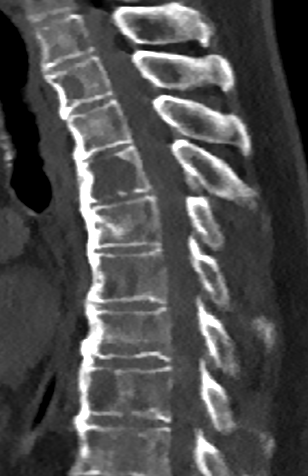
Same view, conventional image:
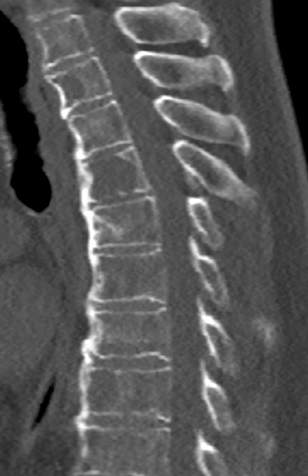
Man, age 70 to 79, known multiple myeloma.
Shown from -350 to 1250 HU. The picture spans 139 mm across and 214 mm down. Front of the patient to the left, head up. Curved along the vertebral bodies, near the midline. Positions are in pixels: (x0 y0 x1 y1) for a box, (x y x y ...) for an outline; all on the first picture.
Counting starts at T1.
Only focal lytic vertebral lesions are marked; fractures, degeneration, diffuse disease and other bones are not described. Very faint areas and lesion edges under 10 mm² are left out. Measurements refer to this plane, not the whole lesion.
Top picture: sagittal CT reformat of the spine, virtual monoenergetic reconstruction at 40 keV; low-dose, no contrast.
Vertebrae in view: T1 to T10.
Lesions:
| Label | Size on this cut | Position |
|---|---|---|
| osteolytic lesion | 0.7 x 0.5 cm | (76 35 87 50) |
| osteolytic lesion | 1.2 x 0.9 cm | (62 75 83 98) |
| osteolytic lesion | 0.5 x 0.3 cm | (91 62 98 71) |
| osteolytic lesion | 0.8 x 0.3 cm | (88 137 105 144) |
| osteolytic lesion | 1.2 x 0.5 cm | (107 107 120 132) |
| osteolytic lesion | 2.3 x 1.8 cm | outline (94 156 117 157 133 164 135 167 133 188 130 190 116 189 109 195 93 195 91 191 95 183 95 173 89 169 89 166 94 162) |
| osteolytic lesion | 0.5 x 0.3 cm | (132 225 141 234) |
| osteolytic lesion | 0.7 x 0.3 cm | (144 202 150 216) |
| osteolytic lesion | 0.9 x 0.6 cm | (106 277 118 297) |
| osteolytic lesion | 1.3 x 0.6 cm | (125 266 137 294) |
| osteolytic lesion | 0.6 x 0.5 cm | (144 314 155 326) |
| osteolytic lesion | 1.9 x 1.3 cm | (89 370 118 410) |
| osteolytic lesion | 1.0 x 0.7 cm | (132 388 148 409) |
| osteolytic lesion | 0.6 x 0.4 cm | (88 432 98 445) |